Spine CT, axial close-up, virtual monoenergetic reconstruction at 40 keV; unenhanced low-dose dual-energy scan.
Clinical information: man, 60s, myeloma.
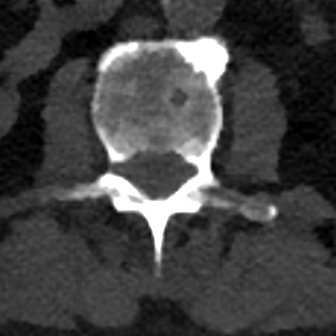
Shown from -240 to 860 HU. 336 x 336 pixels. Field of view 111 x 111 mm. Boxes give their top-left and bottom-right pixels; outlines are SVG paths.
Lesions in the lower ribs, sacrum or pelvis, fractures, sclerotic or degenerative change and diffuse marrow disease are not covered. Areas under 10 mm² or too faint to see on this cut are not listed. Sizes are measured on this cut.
The slice lies in the lumbar spine.
Lesions:
| Label | Size on this cut | Position |
|---|---|---|
| osteolytic lesion | 6 x 5 mm | x1=171 y1=89 x2=186 y2=106 |